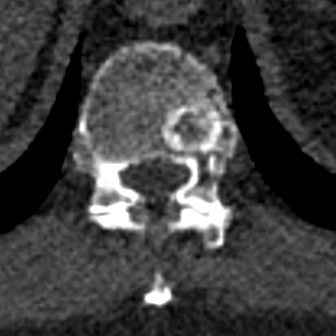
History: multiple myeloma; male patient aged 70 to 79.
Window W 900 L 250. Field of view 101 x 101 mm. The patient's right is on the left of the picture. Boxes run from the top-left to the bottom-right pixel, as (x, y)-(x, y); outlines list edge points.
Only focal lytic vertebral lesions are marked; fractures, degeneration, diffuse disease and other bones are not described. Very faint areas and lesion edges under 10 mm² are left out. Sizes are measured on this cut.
Axial CT slice, enlarged on the vertebra, conventional reconstruction; non-contrast, dual-layer spectral CT.
Thoracic spine.
The vertebra's cross-section is at (77, 40)-(238, 247).
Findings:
| Label | Size on this cut | Position |
|---|---|---|
| lytic lesion | 7 mm | (135, 56)-(157, 72) |
| lytic lesion | 9 mm | (197, 154)-(209, 184) |